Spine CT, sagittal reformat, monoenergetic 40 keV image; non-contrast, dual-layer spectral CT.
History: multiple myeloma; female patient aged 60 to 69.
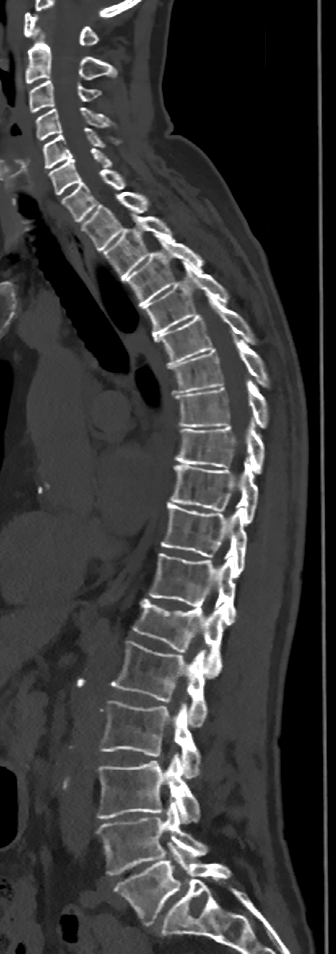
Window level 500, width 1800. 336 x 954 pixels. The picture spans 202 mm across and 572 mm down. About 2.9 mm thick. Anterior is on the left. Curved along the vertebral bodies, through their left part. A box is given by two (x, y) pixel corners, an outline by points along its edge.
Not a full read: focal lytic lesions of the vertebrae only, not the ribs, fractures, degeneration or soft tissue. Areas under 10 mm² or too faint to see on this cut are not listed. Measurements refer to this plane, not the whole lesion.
The image shows C1 to L5.
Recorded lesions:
Osteolytic lesion, 7 by 5 mm, at (39, 88)-(49, 97). 7 by 5 mm osteolytic lesion, at (56, 140)-(67, 148). Osteolytic lesion, 8 by 5 mm, seen as 2 separate areas, of which the first was measured, (118, 259)-(126, 271) and (130, 240)-(138, 247). Osteolytic lesion, 10 by 3 mm, at (164, 308)-(172, 321). 7 by 3 mm osteolytic lesion, at (219, 393)-(224, 403). Osteolytic lesion, 8 by 5 mm, at (186, 448)-(197, 458). Osteolytic lesion, 8 by 4 mm, at (190, 485)-(197, 498). Osteolytic lesion, 10 by 6 mm, at (203, 473)-(213, 489). Osteolytic lesion, 15 by 10 mm, seen as 2 separate areas, of which the first was measured, (202, 516)-(220, 539) and (187, 520)-(199, 545). Osteolytic lesion, 7 by 4 mm, seen as 2 separate areas, of which the first was measured, (162, 571)-(173, 577) and (170, 563)-(177, 567). Osteolytic lesion, 7 by 6 mm, seen as 2 separate areas, of which the first was measured, (140, 664)-(150, 673) and (128, 664)-(135, 678). 7 by 4 mm osteolytic lesion, at (149, 877)-(156, 887).
Summary: twelve osteolytic lesions. Largest: 15 by 10 mm.